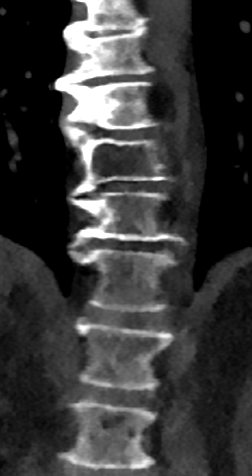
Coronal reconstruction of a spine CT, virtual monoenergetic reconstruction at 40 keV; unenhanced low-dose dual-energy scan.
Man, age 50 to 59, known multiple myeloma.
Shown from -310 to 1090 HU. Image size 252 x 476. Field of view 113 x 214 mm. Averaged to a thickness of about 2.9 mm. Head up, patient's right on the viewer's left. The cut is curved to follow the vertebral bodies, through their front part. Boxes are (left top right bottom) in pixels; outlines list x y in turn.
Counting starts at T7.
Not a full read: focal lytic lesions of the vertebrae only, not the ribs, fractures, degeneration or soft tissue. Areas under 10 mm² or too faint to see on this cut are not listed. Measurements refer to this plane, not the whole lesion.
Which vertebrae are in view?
Levels shown: T7 to L2.
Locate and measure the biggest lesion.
Lytic lesion, 28 x 15 mm, outline (102 144 143 147 149 159 146 162 152 168 150 174 100 175 94 163 94 153 95 149).
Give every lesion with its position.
- Lytic lesion, 28 x 15 mm, outline (102 144 143 147 149 159 146 162 152 168 150 174 100 175 94 163 94 153 95 149).
- Lytic lesion, 17 x 10 mm, outline (116 260 121 260 123 263 127 264 131 263 132 273 123 276 124 281 121 287 117 287 114 291 109 292 105 289 109 280 114 279 115 276 107 274 113 269 114 261).
- Lytic lesion, 15 x 8 mm, seen as 2 separate areas, of which the first was measured, (127 338 158 355) and (116 355 128 361).
- Lytic lesion, 12 x 7 mm, at (100 413 126 429).